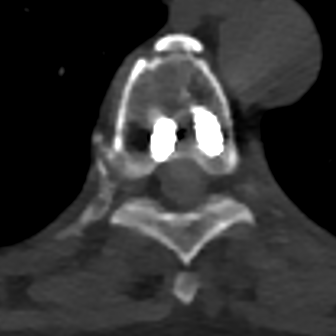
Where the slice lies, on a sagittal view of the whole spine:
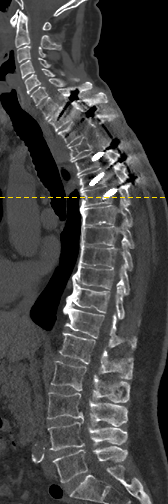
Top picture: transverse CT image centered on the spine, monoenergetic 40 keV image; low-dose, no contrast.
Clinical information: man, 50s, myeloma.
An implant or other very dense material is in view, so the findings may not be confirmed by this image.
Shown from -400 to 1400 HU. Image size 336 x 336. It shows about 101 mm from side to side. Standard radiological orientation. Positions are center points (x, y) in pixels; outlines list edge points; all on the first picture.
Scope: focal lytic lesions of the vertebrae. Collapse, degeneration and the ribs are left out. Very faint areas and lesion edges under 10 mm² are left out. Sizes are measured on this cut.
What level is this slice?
The slice cuts parts of T5 and T6.
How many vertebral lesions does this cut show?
No focal lytic lesion is marked on this image.